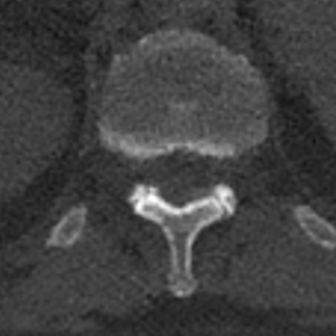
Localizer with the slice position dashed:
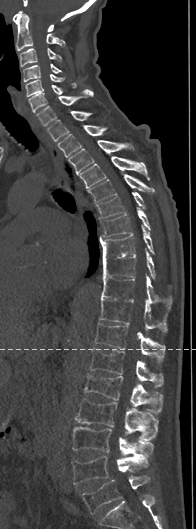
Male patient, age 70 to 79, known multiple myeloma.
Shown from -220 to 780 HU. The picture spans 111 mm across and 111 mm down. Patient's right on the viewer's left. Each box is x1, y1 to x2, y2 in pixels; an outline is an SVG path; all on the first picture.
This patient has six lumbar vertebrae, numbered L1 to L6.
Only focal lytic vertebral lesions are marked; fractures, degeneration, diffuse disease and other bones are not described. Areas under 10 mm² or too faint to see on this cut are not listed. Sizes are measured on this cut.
First image: spine CT, axial close-up, virtual monoenergetic reconstruction at 80 keV; low-dose technique without contrast.
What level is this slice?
Levels in the slice: T12 and L1.
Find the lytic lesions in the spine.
No lytic lesion is recorded on this cut.